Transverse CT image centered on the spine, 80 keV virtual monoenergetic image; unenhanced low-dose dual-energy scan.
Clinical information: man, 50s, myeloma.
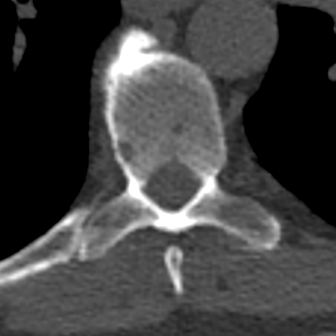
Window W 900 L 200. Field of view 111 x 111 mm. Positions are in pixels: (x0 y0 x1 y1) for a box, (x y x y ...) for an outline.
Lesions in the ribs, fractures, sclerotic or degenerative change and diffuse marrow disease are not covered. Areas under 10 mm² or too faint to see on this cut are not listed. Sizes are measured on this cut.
Thoracic spine.
Vertebra: (79 31 279 257).
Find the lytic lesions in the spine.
6 mm osteolytic lesion, at (120 143 133 160). 4 mm osteolytic lesion, at (172 122 182 133).
Total: two osteolytic lesions. Largest: 6 mm.